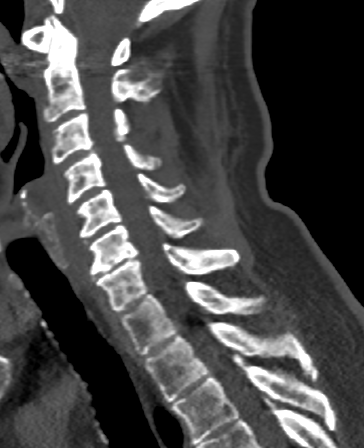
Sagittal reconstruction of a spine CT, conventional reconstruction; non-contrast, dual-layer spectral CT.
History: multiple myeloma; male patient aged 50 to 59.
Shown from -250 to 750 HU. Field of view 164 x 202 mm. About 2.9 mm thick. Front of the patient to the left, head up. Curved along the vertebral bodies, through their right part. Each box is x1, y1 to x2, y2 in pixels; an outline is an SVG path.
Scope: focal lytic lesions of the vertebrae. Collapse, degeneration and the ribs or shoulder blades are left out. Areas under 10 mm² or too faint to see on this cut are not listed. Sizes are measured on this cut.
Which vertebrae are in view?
The image shows C1 to T4.
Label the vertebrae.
C1: x1=23 y1=16 x2=130 y2=64; C2: x1=44 y1=21 x2=157 y2=120; C3: x1=52 y1=109 x2=129 y2=162; C4: x1=65 y1=145 x2=161 y2=202; C5: x1=78 y1=174 x2=185 y2=237; C6: x1=90 y1=206 x2=201 y2=273; C7: x1=97 y1=244 x2=238 y2=310; T1: x1=122 y1=281 x2=265 y2=353; T2: x1=145 y1=324 x2=316 y2=400; T3: x1=173 y1=358 x2=335 y2=443; T4: x1=196 y1=403 x2=334 y2=447
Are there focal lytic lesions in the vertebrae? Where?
- 0.8 x 0.6 cm lytic lesion, at x1=52 y1=78 x2=67 y2=92.
- 1.4 x 0.8 cm lytic lesion, at x1=128 y1=318 x2=149 y2=348.
- 1.4 x 1.1 cm lytic lesion, at x1=156 y1=360 x2=184 y2=386.
- 1.6 x 1.2 cm lytic lesion, at x1=190 y1=393 x2=219 y2=428.
- Partly shown lytic lesion, at x1=228 y1=431 x2=242 y2=447.